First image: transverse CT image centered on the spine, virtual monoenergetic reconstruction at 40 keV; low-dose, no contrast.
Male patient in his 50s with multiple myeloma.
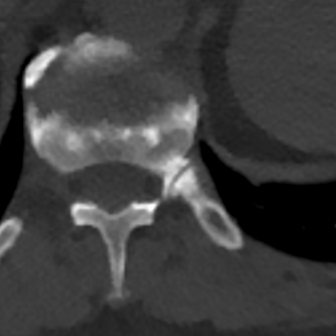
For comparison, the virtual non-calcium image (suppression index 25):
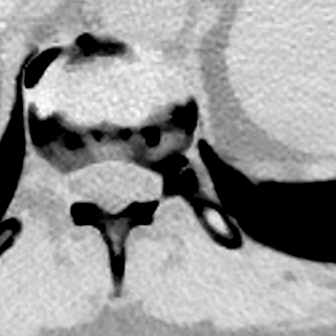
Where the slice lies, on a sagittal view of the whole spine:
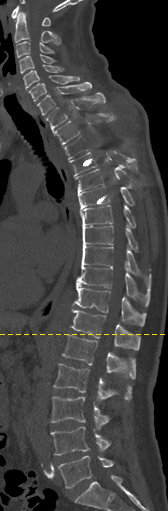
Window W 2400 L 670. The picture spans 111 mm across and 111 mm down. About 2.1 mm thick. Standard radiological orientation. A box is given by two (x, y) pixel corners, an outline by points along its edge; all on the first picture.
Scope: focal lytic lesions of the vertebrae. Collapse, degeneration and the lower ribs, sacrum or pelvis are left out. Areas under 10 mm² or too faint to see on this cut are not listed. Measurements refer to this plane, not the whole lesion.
Levels in the slice: T12 and L1.
Spine lesions on this image:
No lytic lesion was outlined on this cut.